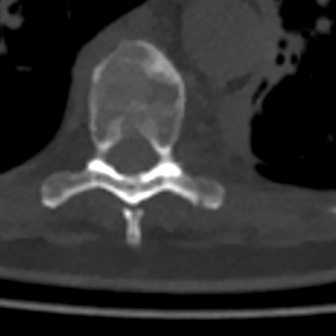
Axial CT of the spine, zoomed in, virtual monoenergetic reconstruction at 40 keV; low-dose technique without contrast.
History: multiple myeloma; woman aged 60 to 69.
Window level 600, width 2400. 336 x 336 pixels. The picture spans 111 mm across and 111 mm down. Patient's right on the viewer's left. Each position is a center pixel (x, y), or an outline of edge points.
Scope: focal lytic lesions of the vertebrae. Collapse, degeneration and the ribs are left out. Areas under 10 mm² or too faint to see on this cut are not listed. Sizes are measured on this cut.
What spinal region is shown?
The slice lies in the thoracic spine.
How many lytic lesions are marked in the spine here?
Three lytic lesions.
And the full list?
4 by 4 mm lytic lesion, at center (99, 131).
11 by 7 mm lytic lesion, outline (148, 81) (176, 87) (177, 97) (174, 103) (150, 100) (152, 88) (147, 85).
10 by 6 mm lytic lesion, outline (162, 116) (173, 116) (175, 119) (174, 129) (165, 144) (158, 140) (158, 135) (167, 131) (165, 127) (158, 125).